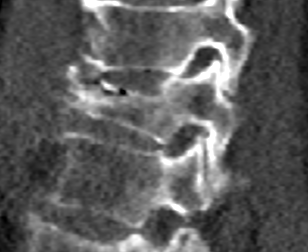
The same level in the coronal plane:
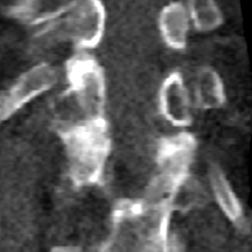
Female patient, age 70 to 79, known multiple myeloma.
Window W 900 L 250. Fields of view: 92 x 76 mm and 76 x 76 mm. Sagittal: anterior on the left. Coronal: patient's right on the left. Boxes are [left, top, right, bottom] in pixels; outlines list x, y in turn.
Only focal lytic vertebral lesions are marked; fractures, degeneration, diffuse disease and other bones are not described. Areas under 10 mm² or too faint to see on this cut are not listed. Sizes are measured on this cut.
Two enlarged CT reformats of a vertebra, sagittal then coronal, standard (polyenergetic) image; non-contrast, dual-layer spectral CT.
The pictures show the thoracic and lumbar spine.
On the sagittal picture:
- 6 mm osteolytic lesion, at [188, 93, 206, 113].
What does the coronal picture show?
7 mm osteolytic lesion, at [170, 93, 181, 114].
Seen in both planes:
The lesion at [188, 93, 206, 113] (sagittal) is the one at [170, 93, 181, 114] (coronal): 6 mm front to back, 3 mm side to side, 6 mm tall.